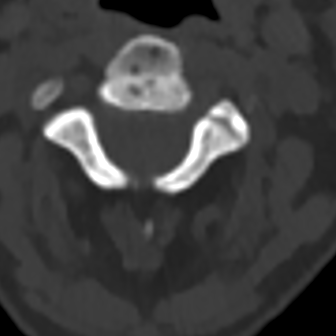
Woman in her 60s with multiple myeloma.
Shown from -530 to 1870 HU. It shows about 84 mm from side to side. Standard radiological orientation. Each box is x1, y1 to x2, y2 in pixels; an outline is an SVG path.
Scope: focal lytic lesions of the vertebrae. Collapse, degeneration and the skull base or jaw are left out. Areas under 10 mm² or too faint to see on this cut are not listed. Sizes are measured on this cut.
Transverse CT image centered on the spine, monoenergetic 40 keV image; unenhanced low-dose dual-energy scan.
Levels in the slice: C2 and C3.
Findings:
No lytic lesion was outlined on this cut.